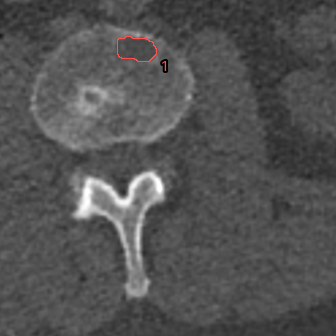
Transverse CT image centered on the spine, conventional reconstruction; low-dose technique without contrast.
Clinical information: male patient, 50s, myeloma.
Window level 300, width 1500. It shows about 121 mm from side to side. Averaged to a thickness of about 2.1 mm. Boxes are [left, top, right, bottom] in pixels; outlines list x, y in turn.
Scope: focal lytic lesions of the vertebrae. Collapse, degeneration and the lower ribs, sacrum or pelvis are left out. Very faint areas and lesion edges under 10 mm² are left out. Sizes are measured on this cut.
Lumbar spine.
Level: L2.
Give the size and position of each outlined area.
1. 14 x 8 mm lytic lesion, at [118, 37, 155, 60]; about 0 HU inside.